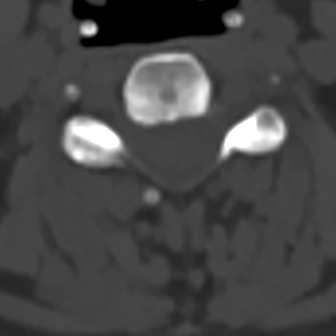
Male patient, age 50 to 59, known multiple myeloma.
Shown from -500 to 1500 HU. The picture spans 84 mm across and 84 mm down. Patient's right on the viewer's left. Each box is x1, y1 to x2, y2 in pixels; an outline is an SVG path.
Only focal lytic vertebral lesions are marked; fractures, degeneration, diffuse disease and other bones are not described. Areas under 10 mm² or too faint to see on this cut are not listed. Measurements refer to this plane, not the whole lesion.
Transverse CT image centered on the spine, monoenergetic 40 keV image; non-contrast, dual-layer spectral CT.
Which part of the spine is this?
The slice lies in the cervical spine.
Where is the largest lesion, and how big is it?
No lytic lesion is recorded on this cut.